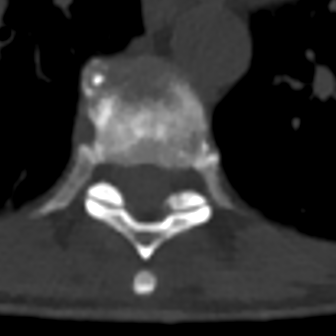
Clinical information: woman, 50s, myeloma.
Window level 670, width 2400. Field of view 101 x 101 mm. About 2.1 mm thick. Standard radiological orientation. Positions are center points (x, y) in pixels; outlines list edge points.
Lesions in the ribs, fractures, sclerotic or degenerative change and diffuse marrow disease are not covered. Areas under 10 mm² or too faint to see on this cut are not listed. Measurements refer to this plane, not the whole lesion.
Transverse CT image centered on the spine, virtual monoenergetic reconstruction at 40 keV; low-dose technique without contrast.
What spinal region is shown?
Region: thoracic spine.
The slice cuts parts of T8, T9 and T10.
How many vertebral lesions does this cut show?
No lytic lesion was outlined on this cut.